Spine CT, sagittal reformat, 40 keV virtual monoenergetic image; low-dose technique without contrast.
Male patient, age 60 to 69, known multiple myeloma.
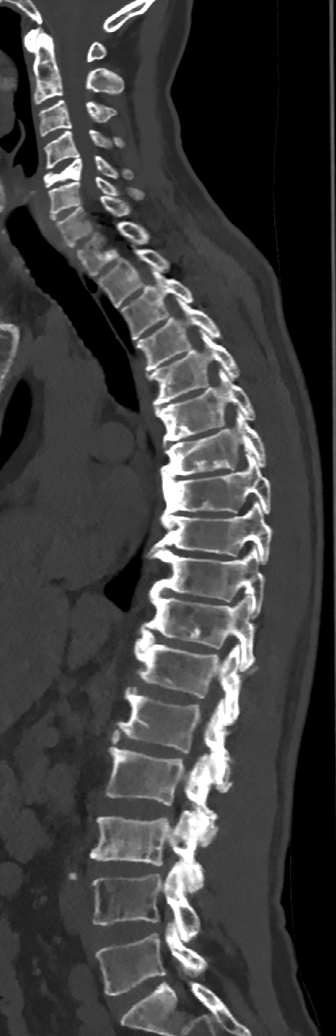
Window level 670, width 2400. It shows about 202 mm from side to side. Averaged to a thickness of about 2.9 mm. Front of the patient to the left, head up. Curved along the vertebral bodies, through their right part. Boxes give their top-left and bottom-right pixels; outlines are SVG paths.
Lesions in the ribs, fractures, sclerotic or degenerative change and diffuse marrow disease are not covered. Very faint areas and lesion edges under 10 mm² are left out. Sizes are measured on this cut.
Vertebrae in view: C1 to L5.
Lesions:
- Osteolytic lesion, 7 x 6 mm, at x1=39 y1=68 x2=48 y2=77.
- Osteolytic lesion, 5 x 3 mm, at x1=100 y1=245 x2=107 y2=250.
- Osteolytic lesion, 4 x 3 mm, at x1=186 y1=579 x2=191 y2=585.
- Osteolytic lesion, 8 x 6 mm, at x1=199 y1=626 x2=209 y2=638.
- Osteolytic lesion, 16 x 6 mm, at x1=100 y1=890 x2=109 y2=915.
- Osteolytic lesion, 4 x 4 mm, at x1=145 y1=897 x2=151 y2=903.
- Osteolytic lesion, 6 x 5 mm, at x1=147 y1=909 x2=154 y2=917.